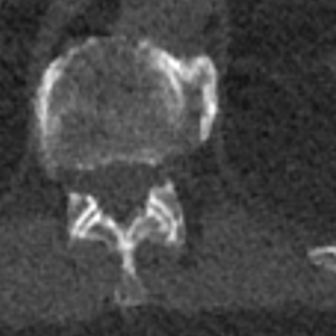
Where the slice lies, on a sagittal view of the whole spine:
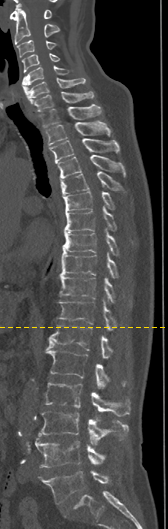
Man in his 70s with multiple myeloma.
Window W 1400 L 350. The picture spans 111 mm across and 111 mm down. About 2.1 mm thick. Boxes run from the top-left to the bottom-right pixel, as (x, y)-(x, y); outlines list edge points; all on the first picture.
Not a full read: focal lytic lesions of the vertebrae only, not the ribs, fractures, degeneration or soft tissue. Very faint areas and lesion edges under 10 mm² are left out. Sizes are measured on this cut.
Top picture: axial CT of the spine, zoomed in, conventional image; low-dose, no contrast.
Levels in the slice: T11 and T12.
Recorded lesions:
No focal lytic lesion is marked on this image.